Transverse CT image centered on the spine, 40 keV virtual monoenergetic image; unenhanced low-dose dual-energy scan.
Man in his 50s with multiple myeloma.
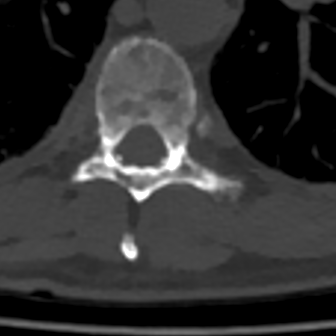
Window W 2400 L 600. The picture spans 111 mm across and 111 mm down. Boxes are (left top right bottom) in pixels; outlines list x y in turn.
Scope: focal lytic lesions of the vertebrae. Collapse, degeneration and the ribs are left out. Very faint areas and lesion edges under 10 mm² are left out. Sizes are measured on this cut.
The slice lies in the thoracic spine.
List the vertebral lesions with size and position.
Focal osteolytic lesion, 6 x 3 mm, at (117 99 133 112).
Focal osteolytic lesion, 5 x 3 mm, at (128 45 142 58).
Focal osteolytic lesion, 8 x 4 mm, at (152 89 177 100).